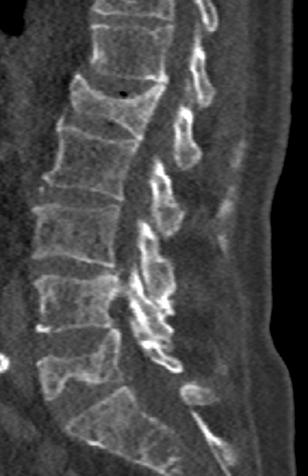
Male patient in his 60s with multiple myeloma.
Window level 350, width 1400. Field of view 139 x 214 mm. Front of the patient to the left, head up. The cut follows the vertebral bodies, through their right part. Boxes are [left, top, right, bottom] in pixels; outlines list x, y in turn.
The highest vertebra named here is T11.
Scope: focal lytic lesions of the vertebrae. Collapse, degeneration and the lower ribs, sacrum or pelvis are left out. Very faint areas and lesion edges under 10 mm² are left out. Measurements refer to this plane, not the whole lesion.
Sagittal reconstruction of a spine CT, conventional reconstruction; unenhanced low-dose dual-energy scan.
Vertebrae in view: T11 to L5.
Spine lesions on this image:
1.8 x 0.6 cm focal lytic lesion, seen as 2 separate areas, of which the first was measured, outline [61, 212, 77, 212, 87, 219, 94, 220, 97, 227, 86, 228, 83, 225, 77, 227, 71, 219, 66, 218] and [41, 222, 53, 244]. Focal lytic lesion, 2.3 x 1.4 cm, outline [57, 284, 66, 284, 68, 287, 73, 284, 79, 284, 79, 289, 77, 295, 73, 299, 75, 304, 73, 311, 66, 314, 68, 318, 73, 319, 73, 323, 64, 323, 52, 327, 48, 323, 46, 300, 48, 299, 51, 302, 51, 306, 54, 309, 59, 310, 61, 308, 61, 297, 56, 292, 59, 289].
In all, two focal lytic lesions on this image. The largest measures 2.3 x 1.4 cm.